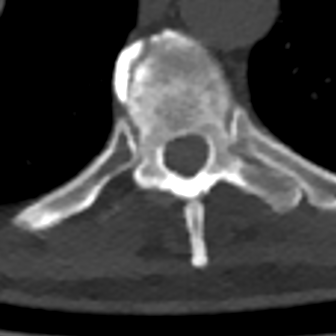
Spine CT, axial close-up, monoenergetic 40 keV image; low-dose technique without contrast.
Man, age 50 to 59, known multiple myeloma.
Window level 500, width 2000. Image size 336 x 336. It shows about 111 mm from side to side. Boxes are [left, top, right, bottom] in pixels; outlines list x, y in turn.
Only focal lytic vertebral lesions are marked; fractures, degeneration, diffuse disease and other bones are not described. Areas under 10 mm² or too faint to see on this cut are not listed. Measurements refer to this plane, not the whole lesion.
Thoracic spine.
The slice cuts parts of T5 and T6.
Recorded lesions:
No lytic lesion is recorded on this cut.